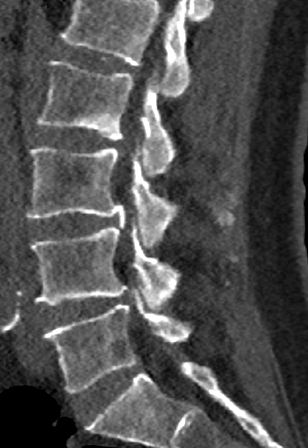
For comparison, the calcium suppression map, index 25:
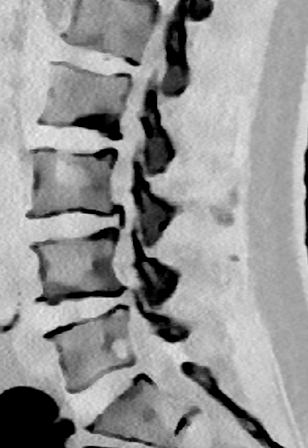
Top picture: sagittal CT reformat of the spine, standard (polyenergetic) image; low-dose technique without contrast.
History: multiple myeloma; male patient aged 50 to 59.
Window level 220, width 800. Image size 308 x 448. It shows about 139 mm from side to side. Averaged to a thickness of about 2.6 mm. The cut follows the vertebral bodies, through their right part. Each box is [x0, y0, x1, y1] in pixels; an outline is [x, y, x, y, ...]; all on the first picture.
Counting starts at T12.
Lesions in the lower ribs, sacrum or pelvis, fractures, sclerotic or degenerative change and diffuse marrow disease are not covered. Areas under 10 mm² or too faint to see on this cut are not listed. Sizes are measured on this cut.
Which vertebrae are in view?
Levels shown: T12 to L5.
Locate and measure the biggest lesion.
Osteolytic lesion, 14 x 10 mm, outline [61, 158, 62, 164, 67, 166, 69, 171, 73, 170, 76, 166, 80, 170, 84, 170, 82, 176, 75, 176, 71, 179, 71, 182, 64, 184, 57, 180, 55, 171, 57, 160]; mean about 30 HU.
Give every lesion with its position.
Osteolytic lesion, 14 x 10 mm, outline [61, 158, 62, 164, 67, 166, 69, 171, 73, 170, 76, 166, 80, 170, 84, 170, 82, 176, 75, 176, 71, 179, 71, 182, 64, 184, 57, 180, 55, 171, 57, 160]; mean about 30 HU.
Osteolytic lesion, 9 x 6 mm, at [112, 340, 126, 358]; mean about 50 HU.